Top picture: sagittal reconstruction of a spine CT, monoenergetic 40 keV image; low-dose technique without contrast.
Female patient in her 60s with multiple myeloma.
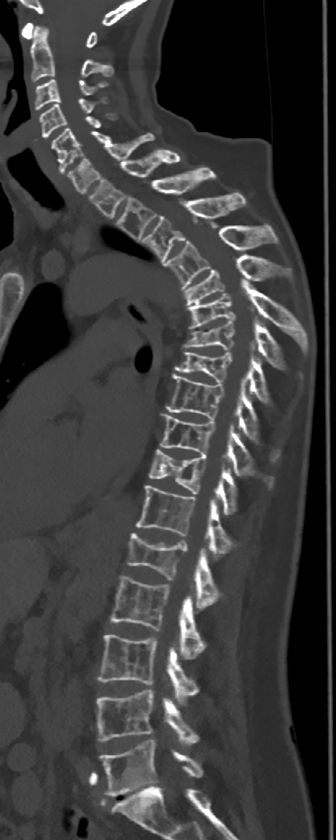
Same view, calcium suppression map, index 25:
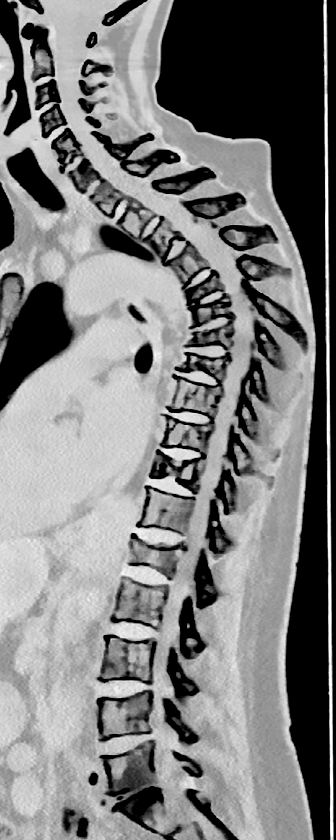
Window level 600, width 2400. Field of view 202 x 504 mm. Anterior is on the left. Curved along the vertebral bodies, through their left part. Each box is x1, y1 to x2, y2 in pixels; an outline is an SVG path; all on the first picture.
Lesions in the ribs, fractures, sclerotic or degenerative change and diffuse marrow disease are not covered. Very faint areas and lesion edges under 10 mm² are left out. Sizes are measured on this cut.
The image shows C1 to L5.
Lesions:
[{"label": "osteolytic lesion", "size": "0.6 x 0.4 cm", "location": "x1=35 y1=52 x2=42 y2=60"},
{"label": "osteolytic lesion", "size": "0.6 x 0.3 cm", "location": "x1=41 y1=94 x2=49 y2=102"},
{"label": "osteolytic lesion", "size": "0.9 x 0.6 cm", "location": "x1=58 y1=139 x2=72 y2=150"},
{"label": "osteolytic lesion", "size": "0.7 x 0.5 cm", "location": "x1=101 y1=204 x2=111 y2=212"},
{"label": "osteolytic lesion", "size": "1.5 x 1.0 cm", "location": "x1=123 y1=212 x2=140 y2=235"},
{"label": "osteolytic lesion", "size": "0.7 x 0.3 cm", "location": "x1=139 y1=211 x2=150 y2=215"},
{"label": "osteolytic lesion", "size": "1.3 x 1.0 cm", "location": "x1=153 y1=225 x2=172 y2=243"},
{"label": "osteolytic lesion", "size": "1.1 x 0.7 cm", "location": "x1=184 y1=256 x2=197 y2=271"},
{"label": "osteolytic lesion", "size": "0.5 x 0.4 cm", "location": "x1=237 y1=234 x2=243 y2=240"},
{"label": "osteolytic lesion", "size": "0.5 x 0.3 cm", "location": "x1=206 y1=283 x2=213 y2=287"},
{"label": "osteolytic lesion", "size": "0.8 x 0.4 cm", "location": "x1=198 y1=309 x2=210 y2=315"},
{"label": "osteolytic lesion", "size": "1.1 x 0.5 cm", "location": "x1=219 y1=329 x2=229 y2=345"},
{"label": "osteolytic lesion", "size": "0.6 x 0.4 cm", "location": "x1=215 y1=360 x2=221 y2=368"},
{"label": "osteolytic lesion", "size": "1.6 x 0.6 cm", "location": "seen as 3 separate areas, of which the first was measured, x1=175 y1=381 x2=189 y2=405, x1=187 y1=388 x2=204 y2=410 and x1=208 y1=393 x2=213 y2=402"},
{"label": "osteolytic lesion", "size": "1.5 x 0.7 cm", "location": "seen as 2 separate areas, of which the first was measured, x1=169 y1=424 x2=187 y2=443 and x1=189 y1=429 x2=198 y2=445"},
{"label": "osteolytic lesion", "size": "1.0 x 0.6 cm", "location": "x1=182 y1=465 x2=192 y2=478"},
{"label": "osteolytic lesion", "size": "1.9 x 0.7 cm", "location": "seen as 2 separate areas, of which the first was measured, x1=146 y1=493 x2=160 y2=523 and x1=163 y1=514 x2=169 y2=522"},
{"label": "osteolytic lesion", "size": "1.0 x 0.6 cm", "location": "seen as 2 separate areas, of which the first was measured, x1=135 y1=544 x2=145 y2=558 and x1=152 y1=552 x2=156 y2=562"},
{"label": "osteolytic lesion", "size": "0.5 x 0.3 cm", "location": "x1=175 y1=550 x2=182 y2=555"},
{"label": "osteolytic lesion", "size": "1.2 x 0.6 cm", "location": "seen as 4 separate areas, of which the first was measured, x1=125 y1=583 x2=137 y2=601, x1=152 y1=592 x2=157 y2=608, x1=142 y1=591 x2=147 y2=599 and x1=152 y1=620 x2=157 y2=625"},
{"label": "osteolytic lesion", "size": "2.3 x 0.9 cm", "location": "seen as 4 separate areas, of which the first was measured, x1=109 y1=638 x2=124 y2=675, x1=138 y1=644 x2=148 y2=665, x1=128 y1=644 x2=135 y2=661 and x1=104 y1=669 x2=111 y2=677"},
{"label": "osteolytic lesion", "size": "2.1 x 1.5 cm", "location": "seen as 2 separate areas, of which the first was measured, x1=102 y1=701 x2=127 y2=733 and x1=139 y1=721 x2=145 y2=729"},
{"label": "osteolytic lesion", "size": "1.4 x 0.8 cm", "location": "x1=112 y1=758 x2=125 y2=778"}]